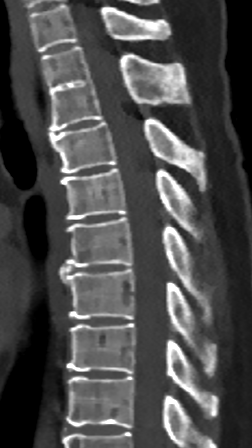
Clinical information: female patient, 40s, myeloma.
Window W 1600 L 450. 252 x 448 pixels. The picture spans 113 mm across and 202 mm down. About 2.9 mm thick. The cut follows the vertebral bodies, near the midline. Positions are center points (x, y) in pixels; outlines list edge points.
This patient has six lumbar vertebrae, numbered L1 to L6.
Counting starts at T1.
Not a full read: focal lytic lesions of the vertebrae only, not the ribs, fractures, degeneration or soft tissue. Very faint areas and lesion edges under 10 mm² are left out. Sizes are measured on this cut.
Sagittal CT reformat of the spine, 40 keV virtual monoenergetic image; low-dose technique without contrast.
The image shows T1 to T11.
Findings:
11 x 4 mm osteolytic lesion, at center (127, 292). 6 x 3 mm osteolytic lesion, at center (102, 339). Partly visible osteolytic lesion, at center (75, 442).
Total: three osteolytic lesions.